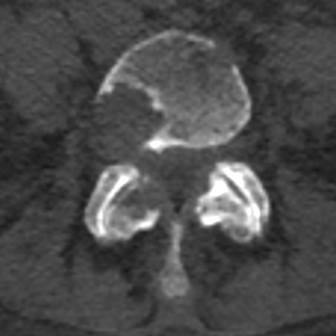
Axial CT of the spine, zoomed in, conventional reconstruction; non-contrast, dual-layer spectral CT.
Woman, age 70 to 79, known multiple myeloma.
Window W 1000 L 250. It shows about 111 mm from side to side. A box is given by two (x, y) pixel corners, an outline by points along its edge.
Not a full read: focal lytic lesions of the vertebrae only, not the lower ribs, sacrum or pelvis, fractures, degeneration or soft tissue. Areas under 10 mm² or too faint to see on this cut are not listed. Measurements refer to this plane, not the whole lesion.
Region: lumbar spine.
Levels in the slice: L4 and L5.
L4 lies at (97, 29)-(254, 295).
Findings:
Focal lytic lesion, 21 mm, at (101, 83)-(163, 138); about 30 HU inside. 6 mm focal lytic lesion, at (121, 193)-(137, 206). Focal lytic lesion, 9 mm, at (188, 47)-(214, 73); about 10 HU inside.
Total: three focal lytic lesions. Largest: 21 mm.